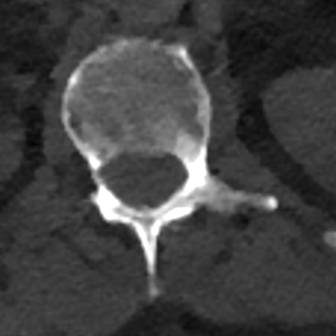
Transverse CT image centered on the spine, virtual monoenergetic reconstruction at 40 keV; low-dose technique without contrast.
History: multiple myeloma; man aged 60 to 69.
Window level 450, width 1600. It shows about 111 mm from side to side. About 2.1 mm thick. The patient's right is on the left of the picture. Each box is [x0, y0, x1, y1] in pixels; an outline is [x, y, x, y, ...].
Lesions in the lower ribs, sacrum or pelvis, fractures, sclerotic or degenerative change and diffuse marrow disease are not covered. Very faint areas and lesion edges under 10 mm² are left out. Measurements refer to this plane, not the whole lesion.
Region: lumbar spine.
This is L1.
Vertebra: [62, 39, 277, 274].
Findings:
Focal lytic lesion, 7 mm, at [71, 115, 81, 136].
Focal lytic lesion, 7 mm, at [106, 122, 120, 142].
Focal lytic lesion, 7 mm, at [176, 105, 197, 115].